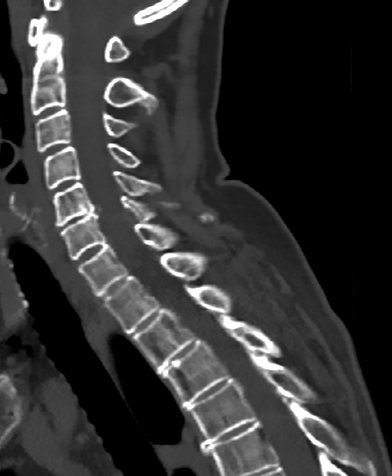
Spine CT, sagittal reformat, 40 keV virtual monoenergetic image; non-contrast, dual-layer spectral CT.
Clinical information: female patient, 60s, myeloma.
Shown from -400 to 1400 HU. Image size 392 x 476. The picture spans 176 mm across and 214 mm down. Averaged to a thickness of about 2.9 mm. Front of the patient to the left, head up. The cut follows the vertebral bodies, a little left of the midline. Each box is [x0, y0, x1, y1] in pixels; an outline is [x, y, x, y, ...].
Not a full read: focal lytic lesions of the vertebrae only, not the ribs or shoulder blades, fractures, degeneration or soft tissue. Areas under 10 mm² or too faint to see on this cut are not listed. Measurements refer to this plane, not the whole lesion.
Levels shown: C1 to T6.
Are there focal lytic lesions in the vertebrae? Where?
[{"label": "osteolytic lesion", "size": "5 x 2 mm", "location": "[39, 80, 49, 86]"},
{"label": "osteolytic lesion", "size": "15 x 6 mm", "location": "seen as 2 separate areas, of which the first was measured, [140, 333, 165, 361] and [161, 315, 180, 337]"},
{"label": "osteolytic lesion", "size": "14 x 4 mm", "location": "[174, 370, 191, 398]"},
{"label": "osteolytic lesion", "size": "8 x 3 mm", "location": "[246, 335, 261, 344]"},
{"label": "osteolytic lesion", "size": "9 x 6 mm", "location": "[205, 417, 218, 434]"}]